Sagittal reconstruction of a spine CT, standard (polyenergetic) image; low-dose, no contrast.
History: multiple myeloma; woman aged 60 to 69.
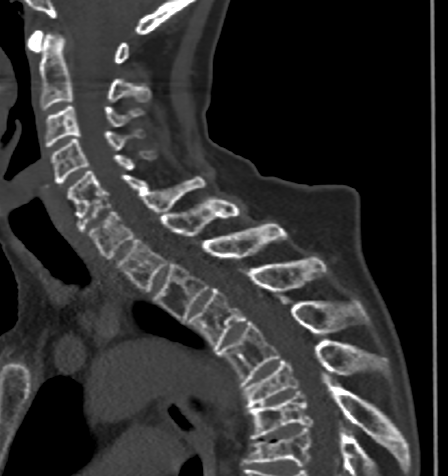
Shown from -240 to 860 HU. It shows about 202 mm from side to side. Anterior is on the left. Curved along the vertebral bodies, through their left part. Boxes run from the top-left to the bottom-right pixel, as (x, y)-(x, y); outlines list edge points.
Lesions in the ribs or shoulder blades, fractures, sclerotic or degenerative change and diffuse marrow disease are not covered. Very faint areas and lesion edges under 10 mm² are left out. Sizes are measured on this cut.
The image shows C1 to T8.
Lesions:
[{"label": "focal osteolytic lesion", "size": "0.7 x 0.4 cm", "location": "(46, 67)-(55, 81)"},
{"label": "focal osteolytic lesion", "size": "0.6 x 0.3 cm", "location": "(53, 126)-(64, 136)"},
{"label": "focal osteolytic lesion", "size": "0.8 x 0.6 cm", "location": "(83, 185)-(95, 201)"},
{"label": "focal osteolytic lesion", "size": "0.6 x 0.4 cm", "location": "(99, 236)-(108, 248)"},
{"label": "focal osteolytic lesion", "size": "0.7 x 0.4 cm", "location": "(133, 272)-(147, 280)"},
{"label": "focal osteolytic lesion", "size": "1.5 x 1.0 cm", "location": "(163, 282)-(186, 314)", "density": "about -20 HU inside"},
{"label": "focal osteolytic lesion", "size": "0.7 x 0.3 cm", "location": "(187, 281)-(201, 287)"},
{"label": "focal osteolytic lesion", "size": "1.2 x 0.8 cm", "location": "seen as 2 separate areas, of which the first was measured, (209, 299)-(229, 325) and (203, 312)-(218, 331)", "density": "about 60 HU inside"},
{"label": "focal osteolytic lesion", "size": "1.0 x 0.7 cm", "location": "seen as 2 separate areas, of which the first was measured, (244, 342)-(262, 364) and (237, 361)-(247, 373)", "density": "about -10 HU inside"},
{"label": "focal osteolytic lesion", "size": "0.4 x 0.4 cm", "location": "(315, 313)-(323, 321)"},
{"label": "focal osteolytic lesion", "size": "0.8 x 0.4 cm", "location": "(263, 411)-(279, 420)"}]